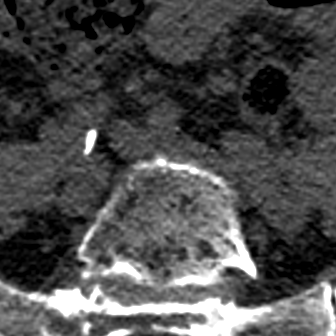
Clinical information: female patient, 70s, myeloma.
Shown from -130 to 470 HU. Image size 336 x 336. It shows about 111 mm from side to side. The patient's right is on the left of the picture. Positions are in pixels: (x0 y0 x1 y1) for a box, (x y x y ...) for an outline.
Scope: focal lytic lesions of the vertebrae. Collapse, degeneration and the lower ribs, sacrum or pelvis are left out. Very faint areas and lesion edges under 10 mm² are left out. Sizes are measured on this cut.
Axial CT of the spine, zoomed in, conventional image; unenhanced low-dose dual-energy scan.
Region: lumbar spine.
Level: L5.
Vertebra: (79 160 255 286).
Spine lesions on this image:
9 mm focal osteolytic lesion, at (119 193 135 216). 7 mm focal osteolytic lesion, at (198 242 217 258).
In all, two focal osteolytic lesions on this image.